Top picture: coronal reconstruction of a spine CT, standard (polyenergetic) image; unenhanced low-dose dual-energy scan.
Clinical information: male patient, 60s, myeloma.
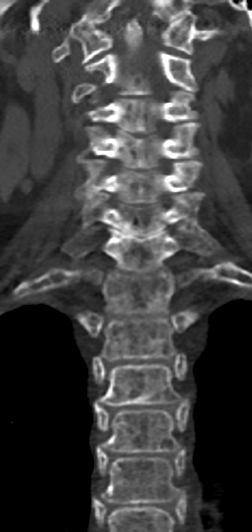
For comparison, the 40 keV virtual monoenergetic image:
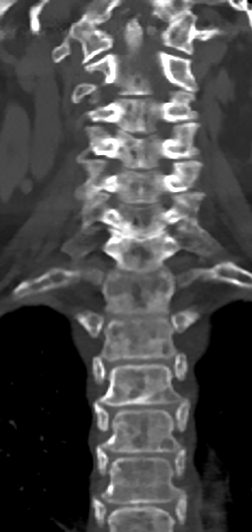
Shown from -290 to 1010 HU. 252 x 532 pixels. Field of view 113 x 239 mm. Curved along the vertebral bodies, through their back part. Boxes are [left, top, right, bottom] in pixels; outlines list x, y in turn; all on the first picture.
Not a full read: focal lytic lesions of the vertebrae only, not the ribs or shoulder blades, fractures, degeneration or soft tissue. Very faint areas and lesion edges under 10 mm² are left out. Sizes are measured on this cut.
Levels shown: C1 to T6.
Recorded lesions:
- 0.7 x 0.4 cm osteolytic lesion, at [129, 388, 141, 398].
- 1.3 x 0.6 cm osteolytic lesion, at [132, 421, 148, 447].
- 0.6 x 0.4 cm osteolytic lesion, at [160, 439, 172, 447].
- 0.5 x 0.4 cm osteolytic lesion, at [135, 513, 144, 523].